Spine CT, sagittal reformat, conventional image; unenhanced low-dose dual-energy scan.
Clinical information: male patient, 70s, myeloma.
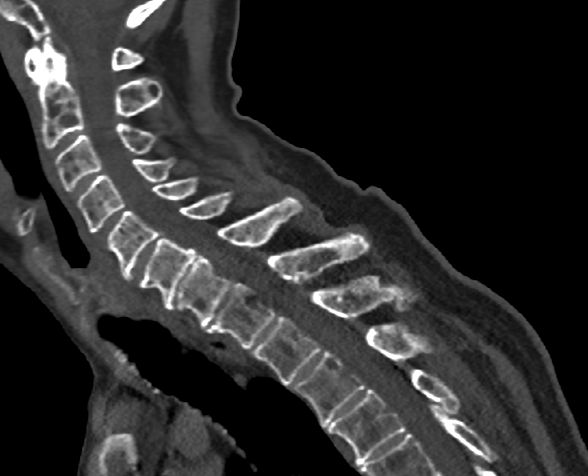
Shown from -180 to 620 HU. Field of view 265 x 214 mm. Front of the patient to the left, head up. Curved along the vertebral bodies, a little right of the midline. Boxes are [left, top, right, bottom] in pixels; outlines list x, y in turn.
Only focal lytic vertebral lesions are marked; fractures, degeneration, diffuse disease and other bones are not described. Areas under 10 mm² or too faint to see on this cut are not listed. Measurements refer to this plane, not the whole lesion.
The image shows C1 to T5.
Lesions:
- 9 x 5 mm focal lytic lesion, in 2 parts (size of the first), [58, 115, 78, 126] and [47, 98, 61, 118].
- 5 x 4 mm focal lytic lesion, at [66, 152, 74, 160].
- 10 x 4 mm focal lytic lesion, at [84, 199, 95, 219].
- 6 x 5 mm focal lytic lesion, at [194, 298, 206, 309].
- 10 x 4 mm focal lytic lesion, in 2 parts (size of the first), [236, 310, 253, 324] and [244, 295, 256, 307].
- 10 x 6 mm focal lytic lesion, at [275, 340, 293, 357].
- 5 x 4 mm focal lytic lesion, at [322, 402, 331, 410].
- 6 x 4 mm focal lytic lesion, at [327, 359, 337, 369].
- 20 x 10 mm focal lytic lesion, outline [364, 406, 369, 407, 374, 414, 371, 423, 378, 432, 378, 439, 371, 442, 366, 450, 360, 448, 357, 444, 364, 436, 364, 430, 367, 425, 362, 421, 363, 415, 360, 413, 360, 410].
- 6 x 3 mm focal lytic lesion, at [422, 378, 432, 387].
- 10 x 8 mm focal lytic lesion, at [386, 452, 406, 469].